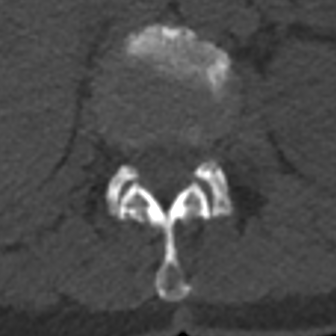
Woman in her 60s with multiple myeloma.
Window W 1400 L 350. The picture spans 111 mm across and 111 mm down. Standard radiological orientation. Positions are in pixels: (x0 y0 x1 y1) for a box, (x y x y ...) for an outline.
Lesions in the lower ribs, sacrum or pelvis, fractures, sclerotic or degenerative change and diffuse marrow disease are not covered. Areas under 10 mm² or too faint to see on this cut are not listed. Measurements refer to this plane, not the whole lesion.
Axial CT of the spine, zoomed in, conventional reconstruction; low-dose technique without contrast.
Lumbar spine.
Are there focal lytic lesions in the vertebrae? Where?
No focal lytic lesion is marked on this image.